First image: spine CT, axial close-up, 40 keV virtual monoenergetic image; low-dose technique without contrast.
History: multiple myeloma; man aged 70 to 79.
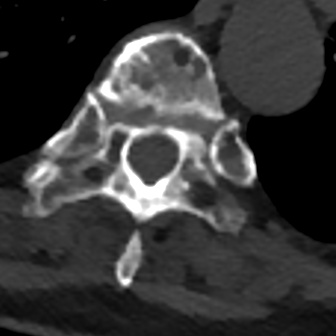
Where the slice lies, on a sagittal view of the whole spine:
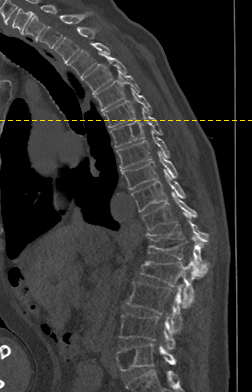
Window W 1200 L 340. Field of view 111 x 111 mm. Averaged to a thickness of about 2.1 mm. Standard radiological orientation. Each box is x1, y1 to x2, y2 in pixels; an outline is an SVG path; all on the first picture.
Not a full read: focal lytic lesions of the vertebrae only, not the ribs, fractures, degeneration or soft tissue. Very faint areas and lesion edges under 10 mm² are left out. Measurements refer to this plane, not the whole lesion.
Levels in the slice: T6 and T7.
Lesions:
- 9 mm osteolytic lesion, in 2 parts (size of the first), x1=169 y1=40 x2=190 y2=65 and x1=194 y1=59 x2=205 y2=77.
- 8 mm osteolytic lesion, at x1=112 y1=133 x2=125 y2=157.
- 8 mm osteolytic lesion, at x1=194 y1=185 x2=214 y2=207.